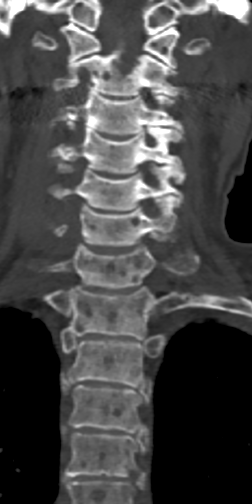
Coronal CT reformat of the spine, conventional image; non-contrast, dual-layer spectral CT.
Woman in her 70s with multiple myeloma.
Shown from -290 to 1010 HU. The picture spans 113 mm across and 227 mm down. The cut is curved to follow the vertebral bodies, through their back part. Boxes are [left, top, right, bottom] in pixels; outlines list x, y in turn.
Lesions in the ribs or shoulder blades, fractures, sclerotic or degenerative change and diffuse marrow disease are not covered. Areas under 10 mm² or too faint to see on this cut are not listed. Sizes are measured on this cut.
Vertebrae in view: C1 to T5.
Vertebrae:
C1: [32, 24, 209, 68]
C2: [53, 51, 184, 96]
C3: [58, 87, 183, 134]
C4: [52, 122, 182, 173]
C5: [50, 164, 184, 209]
C6: [54, 196, 181, 245]
C7: [42, 232, 198, 287]
T1: [71, 286, 152, 338]
T2: [69, 341, 144, 386]
T3: [69, 386, 139, 432]
T4: [65, 434, 135, 476]
T5: [67, 481, 133, 503]
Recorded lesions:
- Lytic lesion, 9 mm, at [114, 55, 133, 74].
- Lytic lesion, 5 mm, at [134, 257, 141, 267].
- Lytic lesion, 7 mm, at [80, 304, 92, 316].
- Lytic lesion, partly visible, at [91, 488, 105, 503].